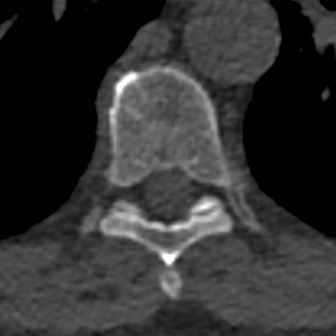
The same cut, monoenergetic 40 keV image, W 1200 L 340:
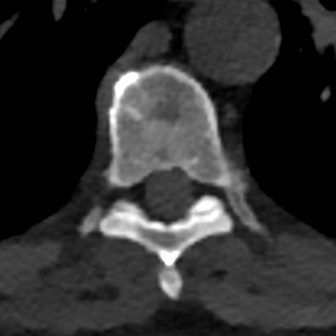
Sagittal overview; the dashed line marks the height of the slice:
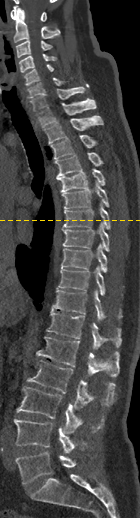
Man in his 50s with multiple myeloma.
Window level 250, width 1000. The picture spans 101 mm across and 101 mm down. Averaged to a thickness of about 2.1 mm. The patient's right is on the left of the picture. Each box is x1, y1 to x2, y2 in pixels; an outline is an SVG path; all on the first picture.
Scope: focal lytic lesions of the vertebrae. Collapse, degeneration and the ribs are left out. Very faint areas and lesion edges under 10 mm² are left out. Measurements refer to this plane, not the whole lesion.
First image: transverse CT image centered on the spine, standard (polyenergetic) image; non-contrast, dual-layer spectral CT.
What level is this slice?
Levels in the slice: T6, T7 and T8.
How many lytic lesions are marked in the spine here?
One lytic lesion.
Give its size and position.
Lytic lesion, 11 x 8 mm, at x1=149 y1=95 x2=177 y2=122.